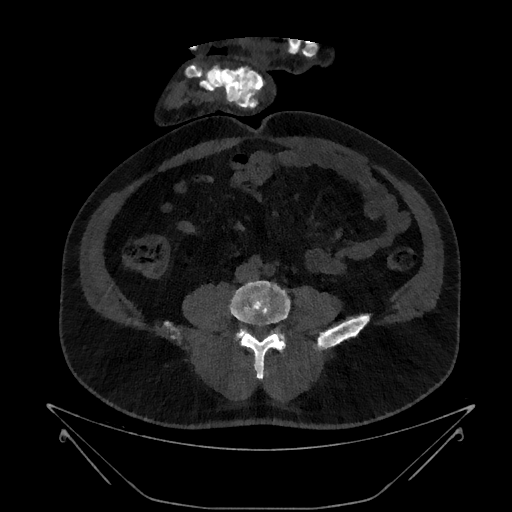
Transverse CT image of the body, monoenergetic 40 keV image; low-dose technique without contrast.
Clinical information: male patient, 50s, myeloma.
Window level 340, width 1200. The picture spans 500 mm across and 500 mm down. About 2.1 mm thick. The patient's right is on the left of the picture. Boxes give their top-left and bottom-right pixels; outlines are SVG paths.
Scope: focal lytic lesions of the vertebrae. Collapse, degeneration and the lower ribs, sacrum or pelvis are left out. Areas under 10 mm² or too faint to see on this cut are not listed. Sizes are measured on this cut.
Region: lumbar spine.
This is L4.
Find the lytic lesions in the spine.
No lytic lesion was outlined on this cut.